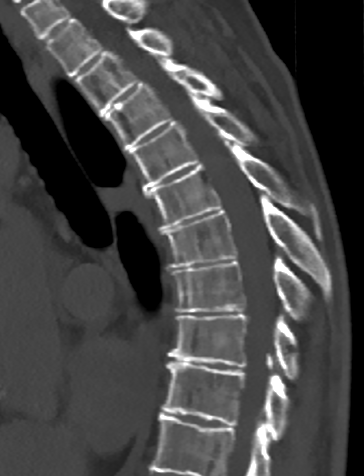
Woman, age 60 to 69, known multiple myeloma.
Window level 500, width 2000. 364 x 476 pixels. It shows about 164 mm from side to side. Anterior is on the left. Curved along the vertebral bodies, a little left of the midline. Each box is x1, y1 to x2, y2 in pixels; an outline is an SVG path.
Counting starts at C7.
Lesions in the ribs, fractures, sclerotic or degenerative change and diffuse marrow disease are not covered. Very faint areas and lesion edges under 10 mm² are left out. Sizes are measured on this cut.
Sagittal reconstruction of a spine CT, monoenergetic 40 keV image; low-dose technique without contrast.
Vertebrae in view: C7 to T10.
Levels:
C7: x1=21 y1=0 x2=68 y2=38; T1: x1=47 y1=0 x2=146 y2=75; T2: x1=76 y1=29 x2=172 y2=115; T3: x1=104 y1=60 x2=219 y2=148; T4: x1=129 y1=94 x2=254 y2=185; T5: x1=142 y1=143 x2=319 y2=233; T6: x1=160 y1=197 x2=330 y2=289; T7: x1=174 y1=258 x2=308 y2=318; T8: x1=169 y1=314 x2=298 y2=377; T9: x1=164 y1=358 x2=287 y2=440; T10: x1=150 y1=415 x2=269 y2=475
Spine lesions on this image:
| Finding | Size | Location |
|---|---|---|
| focal osteolytic lesion | 15 by 7 mm | seen as 2 separate areas, of which the first was measured, x1=82 y1=76 x2=106 y2=104 and x1=103 y1=58 x2=121 y2=79 |
| focal osteolytic lesion | 14 by 4 mm | x1=118 y1=113 x2=133 y2=141 |
| focal osteolytic lesion | 7 by 3 mm | x1=190 y1=80 x2=203 y2=87 |
| focal osteolytic lesion | 9 by 6 mm | x1=147 y1=160 x2=160 y2=177 |
| focal osteolytic lesion | 8 by 6 mm | x1=197 y1=230 x2=209 y2=247 |
| focal osteolytic lesion | 12 by 4 mm | x1=216 y1=220 x2=228 y2=245 |
| focal osteolytic lesion | 7 by 3 mm | x1=231 y1=267 x2=237 y2=281 |
| focal osteolytic lesion | 12 by 4 mm | x1=190 y1=325 x2=198 y2=351 |
| focal osteolytic lesion | 9 by 4 mm | x1=183 y1=389 x2=191 y2=407 |
| focal osteolytic lesion | 6 by 3 mm | x1=207 y1=375 x2=213 y2=387 |
| focal osteolytic lesion | 7 by 3 mm | seen as 2 separate areas, of which the first was measured, x1=211 y1=444 x2=219 y2=458 and x1=205 y1=461 x2=213 y2=475 |